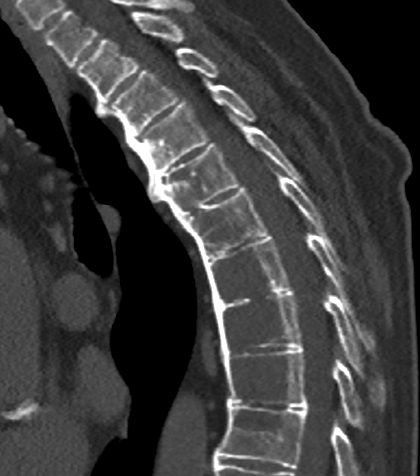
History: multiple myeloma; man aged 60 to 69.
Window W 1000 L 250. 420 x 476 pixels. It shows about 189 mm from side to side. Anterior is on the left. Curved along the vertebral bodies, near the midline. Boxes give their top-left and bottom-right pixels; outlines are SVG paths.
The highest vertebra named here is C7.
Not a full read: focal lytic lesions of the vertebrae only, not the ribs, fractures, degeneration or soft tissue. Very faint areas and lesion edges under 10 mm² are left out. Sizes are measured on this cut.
Spine CT, sagittal reformat, conventional reconstruction; low-dose, no contrast.
Vertebrae in view: C7 to T11.
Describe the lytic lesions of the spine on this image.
10 mm lytic lesion, at x1=171 y1=167 x2=191 y2=180. 45 mm lytic lesion, outline M247 249H252L267 277L265 297L278 307L283 332L265 342L230 346L225 312L251 300L238 297L227 302L221 297L212 268L218 261Z; mean about 20 HU. Lytic lesion, 30 mm, outline M246 357H285L287 394L284 399L254 402L236 394L231 373L232 359Z; mean about 20 HU. 22 mm lytic lesion, outline M241 410L268 412L278 416L282 422L276 431L244 430L234 426V419Z; mean about 10 HU. Lytic lesion, partly visible, at x1=221 y1=471 x2=255 y2=475.
Total: five lytic lesions.